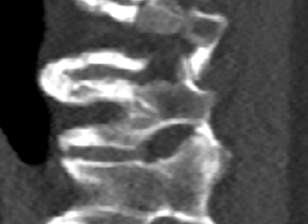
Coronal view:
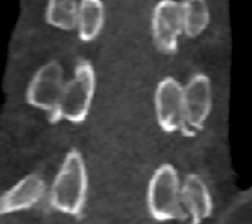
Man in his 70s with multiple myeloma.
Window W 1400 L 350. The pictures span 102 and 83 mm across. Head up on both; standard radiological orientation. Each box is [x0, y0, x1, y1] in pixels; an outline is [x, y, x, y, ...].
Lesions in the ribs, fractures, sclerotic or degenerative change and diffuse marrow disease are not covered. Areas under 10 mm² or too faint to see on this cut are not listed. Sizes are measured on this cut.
Spine CT, one level in sagittal and coronal reformats, conventional image; low-dose technique without contrast.
Thoracic spine.
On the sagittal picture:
| Label | Size on this cut | Position |
|---|---|---|
| focal lytic lesion | 11 x 7 mm | [160, 93, 193, 115] |
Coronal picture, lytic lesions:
| Label | Size on this cut | Position |
|---|---|---|
| focal lytic lesion | 9 x 6 mm | [64, 86, 83, 112] |
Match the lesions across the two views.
The lesion at [160, 93, 193, 115] (sagittal) is the one at [64, 86, 83, 112] (coronal): 11 mm front to back, 6 mm side to side, 9 mm tall.